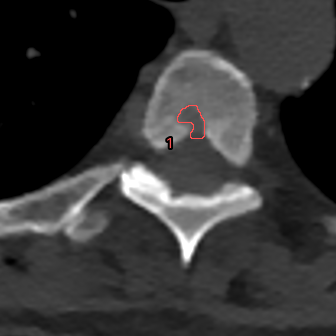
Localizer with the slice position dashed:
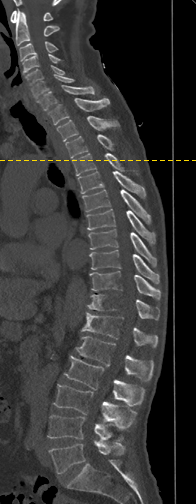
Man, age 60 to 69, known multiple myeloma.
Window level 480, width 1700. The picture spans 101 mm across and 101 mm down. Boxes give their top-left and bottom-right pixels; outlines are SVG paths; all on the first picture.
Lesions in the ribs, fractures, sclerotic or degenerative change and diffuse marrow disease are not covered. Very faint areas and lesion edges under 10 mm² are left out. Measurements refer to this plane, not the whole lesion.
First image: spine CT, axial close-up, monoenergetic 40 keV image; low-dose technique without contrast.
Levels in the slice: T4 and T5.
T4 lies at x1=119 y1=50 x2=261 y2=261.
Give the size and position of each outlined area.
1. 10 mm osteolytic lesion, at x1=178 y1=106 x2=203 y2=137.